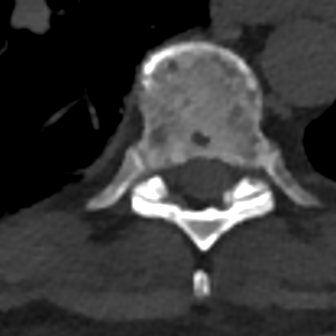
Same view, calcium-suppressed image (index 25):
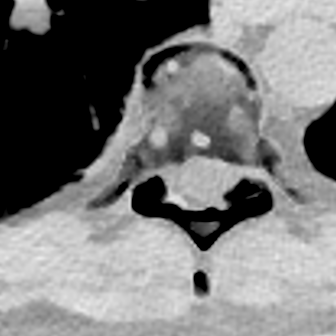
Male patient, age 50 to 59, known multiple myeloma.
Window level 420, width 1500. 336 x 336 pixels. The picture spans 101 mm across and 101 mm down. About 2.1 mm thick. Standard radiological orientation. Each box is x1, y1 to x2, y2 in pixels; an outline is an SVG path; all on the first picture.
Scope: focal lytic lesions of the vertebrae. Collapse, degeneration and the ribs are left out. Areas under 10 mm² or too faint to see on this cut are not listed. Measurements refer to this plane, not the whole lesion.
First image: axial CT of the spine, zoomed in, 40 keV virtual monoenergetic image; low-dose, no contrast.
Thoracic spine.
Levels in the slice: T8 and T9.
Spine lesions on this image:
[{"label": "focal lytic lesion", "size": "5 x 4 mm", "location": "x1=152 y1=127 x2=167 y2=142"},
{"label": "focal lytic lesion", "size": "6 x 4 mm", "location": "x1=191 y1=133 x2=209 y2=147"}]